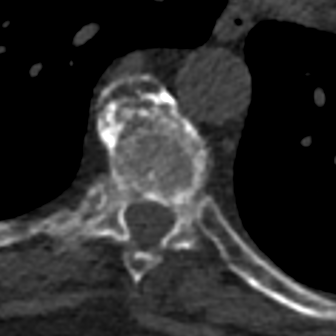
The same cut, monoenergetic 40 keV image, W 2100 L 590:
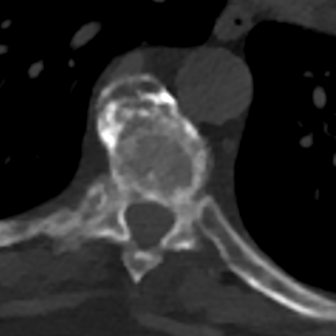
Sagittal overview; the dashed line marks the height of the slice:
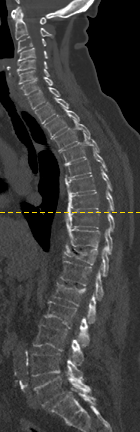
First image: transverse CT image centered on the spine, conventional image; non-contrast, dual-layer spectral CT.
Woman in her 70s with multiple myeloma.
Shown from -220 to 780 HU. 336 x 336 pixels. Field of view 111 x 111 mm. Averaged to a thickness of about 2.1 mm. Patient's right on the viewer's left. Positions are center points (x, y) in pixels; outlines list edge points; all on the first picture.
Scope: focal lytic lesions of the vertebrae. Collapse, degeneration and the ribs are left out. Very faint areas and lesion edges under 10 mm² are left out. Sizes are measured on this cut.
Levels in the slice: T8 and T9.
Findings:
- 6 x 3 mm focal osteolytic lesion, at center (120, 92).